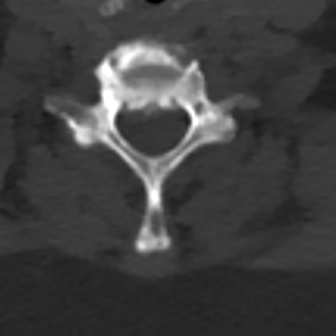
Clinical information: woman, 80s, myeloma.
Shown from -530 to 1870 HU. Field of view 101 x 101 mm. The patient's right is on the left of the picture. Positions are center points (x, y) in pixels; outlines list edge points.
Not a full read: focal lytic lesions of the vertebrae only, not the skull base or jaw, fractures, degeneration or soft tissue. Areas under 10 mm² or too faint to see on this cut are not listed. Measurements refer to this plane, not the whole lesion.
Axial CT slice, enlarged on the vertebra, monoenergetic 40 keV image; low-dose, no contrast.
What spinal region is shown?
Cervical spine.
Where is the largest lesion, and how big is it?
No lytic lesion is recorded on this cut.